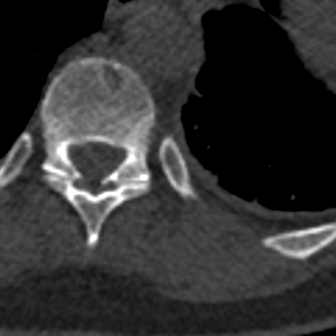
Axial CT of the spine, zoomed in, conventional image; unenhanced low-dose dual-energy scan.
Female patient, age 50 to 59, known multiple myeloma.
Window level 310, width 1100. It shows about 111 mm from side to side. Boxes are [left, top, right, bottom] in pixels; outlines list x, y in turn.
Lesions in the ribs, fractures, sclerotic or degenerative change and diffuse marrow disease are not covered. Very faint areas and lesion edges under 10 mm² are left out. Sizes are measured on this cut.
Region: thoracic spine.
Levels in the slice: T10 and T11.
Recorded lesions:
8 mm lytic lesion, at [104, 66, 122, 87].
Summary: one lytic lesion.